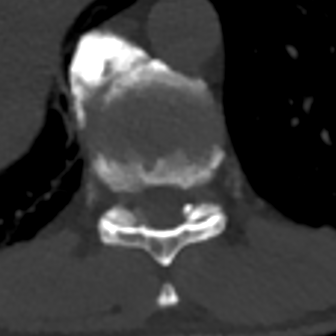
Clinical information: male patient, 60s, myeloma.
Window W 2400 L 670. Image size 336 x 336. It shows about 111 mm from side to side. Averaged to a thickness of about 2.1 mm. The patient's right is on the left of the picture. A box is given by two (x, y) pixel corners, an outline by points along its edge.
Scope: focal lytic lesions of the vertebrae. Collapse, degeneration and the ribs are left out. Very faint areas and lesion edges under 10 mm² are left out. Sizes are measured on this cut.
Spine CT, axial close-up, virtual monoenergetic reconstruction at 40 keV; low-dose technique without contrast.
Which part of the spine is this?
The slice lies in the thoracic spine.
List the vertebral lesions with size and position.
No focal lytic lesion is marked on this image.